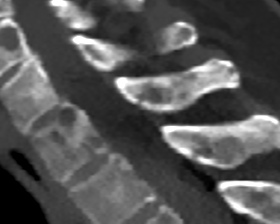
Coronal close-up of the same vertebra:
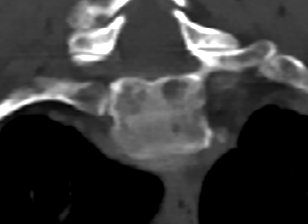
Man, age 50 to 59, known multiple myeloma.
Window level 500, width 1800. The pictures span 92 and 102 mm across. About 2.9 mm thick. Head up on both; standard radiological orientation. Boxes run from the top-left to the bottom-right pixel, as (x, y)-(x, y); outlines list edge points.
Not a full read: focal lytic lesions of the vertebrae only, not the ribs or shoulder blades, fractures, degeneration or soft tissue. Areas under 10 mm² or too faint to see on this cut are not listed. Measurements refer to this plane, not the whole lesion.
Two enlarged CT reformats of a vertebra, sagittal then coronal, 40 keV virtual monoenergetic image; low-dose, no contrast.
Cervical and thoracic spine.
The pictures are centered on T1. Also in view: C6, C7, T2 and T3.
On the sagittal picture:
| Finding | Size | Location |
|---|---|---|
| focal osteolytic lesion | partly shown | (0, 28)-(19, 50) |
| focal osteolytic lesion | 6 x 4 mm | (50, 131)-(63, 145) |
| focal osteolytic lesion | 7 x 5 mm | (59, 107)-(75, 127) |
| focal osteolytic lesion | partly shown | (159, 215)-(172, 223) |
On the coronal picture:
| Finding | Size | Location |
|---|---|---|
| focal osteolytic lesion | 9 x 6 mm | (161, 79)-(186, 100) |
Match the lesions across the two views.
Sagittal (59, 107)-(75, 127) matches coronal (161, 79)-(186, 100).